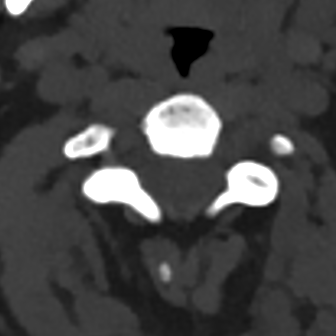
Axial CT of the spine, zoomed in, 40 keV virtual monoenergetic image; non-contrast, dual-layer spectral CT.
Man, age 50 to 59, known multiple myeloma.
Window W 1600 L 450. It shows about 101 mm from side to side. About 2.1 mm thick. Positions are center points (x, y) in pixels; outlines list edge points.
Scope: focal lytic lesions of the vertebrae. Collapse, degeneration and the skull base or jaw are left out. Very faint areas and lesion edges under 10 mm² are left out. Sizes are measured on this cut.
Levels in the slice: C2 and C3.
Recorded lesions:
No lytic lesion is recorded on this cut.